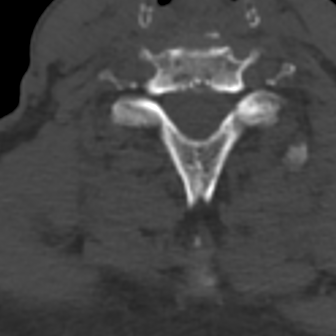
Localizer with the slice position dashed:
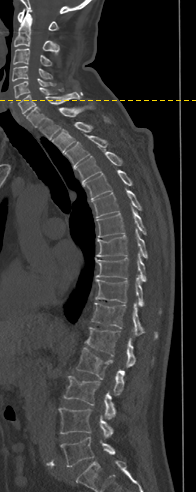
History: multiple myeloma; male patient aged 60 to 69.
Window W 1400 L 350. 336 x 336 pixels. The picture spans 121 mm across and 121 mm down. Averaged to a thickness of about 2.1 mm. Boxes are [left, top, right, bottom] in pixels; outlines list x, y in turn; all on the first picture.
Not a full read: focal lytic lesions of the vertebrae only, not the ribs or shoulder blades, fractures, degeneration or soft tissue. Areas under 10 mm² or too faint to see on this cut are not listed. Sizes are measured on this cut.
Top picture: axial CT of the spine, zoomed in, standard (polyenergetic) image; non-contrast, dual-layer spectral CT.
Levels in the slice: C6 and C7.
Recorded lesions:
Focal lytic lesion, 0.6 x 0.3 cm, at [174, 74, 191, 81].
In all, one focal lytic lesion on this image.